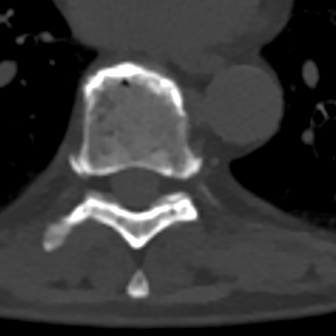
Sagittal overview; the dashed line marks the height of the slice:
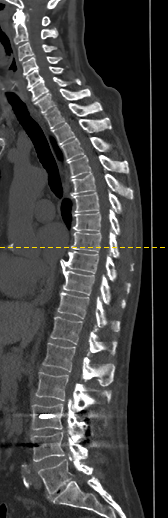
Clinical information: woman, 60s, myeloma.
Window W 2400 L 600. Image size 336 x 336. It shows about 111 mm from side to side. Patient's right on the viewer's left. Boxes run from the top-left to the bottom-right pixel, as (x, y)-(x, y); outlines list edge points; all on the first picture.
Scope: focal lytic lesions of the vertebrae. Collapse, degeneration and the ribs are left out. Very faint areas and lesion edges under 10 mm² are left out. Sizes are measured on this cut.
First image: transverse CT image centered on the spine, 40 keV virtual monoenergetic image; non-contrast, dual-layer spectral CT.
The slice cuts parts of T7 and T8.
Vertebra: (44, 62)-(196, 248).
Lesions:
0.6 x 0.5 cm lytic lesion, at (98, 93)-(115, 109).
Total: one lytic lesion.